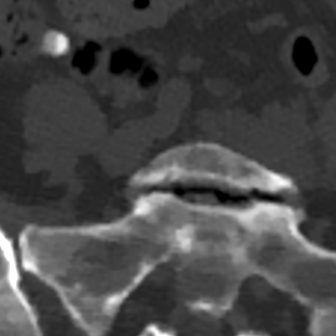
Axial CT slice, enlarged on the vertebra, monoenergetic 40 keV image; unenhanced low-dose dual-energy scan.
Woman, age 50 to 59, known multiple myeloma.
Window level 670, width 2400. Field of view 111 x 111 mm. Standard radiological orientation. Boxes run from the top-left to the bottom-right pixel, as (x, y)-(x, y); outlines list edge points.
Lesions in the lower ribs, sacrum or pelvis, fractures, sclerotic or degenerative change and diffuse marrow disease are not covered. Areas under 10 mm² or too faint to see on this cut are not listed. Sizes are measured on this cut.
The slice lies in the lumbar spine.
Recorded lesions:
No lytic lesion was outlined on this cut.